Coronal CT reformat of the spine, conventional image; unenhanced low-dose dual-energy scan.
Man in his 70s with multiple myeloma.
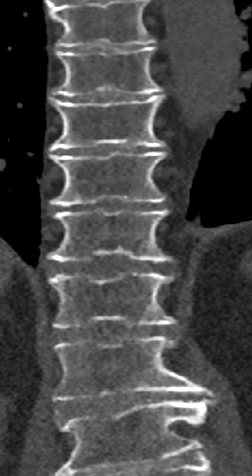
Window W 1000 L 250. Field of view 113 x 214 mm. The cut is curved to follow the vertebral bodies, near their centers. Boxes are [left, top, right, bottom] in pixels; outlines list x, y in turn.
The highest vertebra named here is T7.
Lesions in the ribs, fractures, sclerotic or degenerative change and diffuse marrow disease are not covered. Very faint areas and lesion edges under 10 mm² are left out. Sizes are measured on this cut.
The image shows T7 to L3.
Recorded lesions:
- 13 x 11 mm focal lytic lesion, at [114, 55, 139, 80]; about 30 HU inside.
- 14 x 13 mm focal lytic lesion, at [77, 163, 106, 191]; about 30 HU inside.